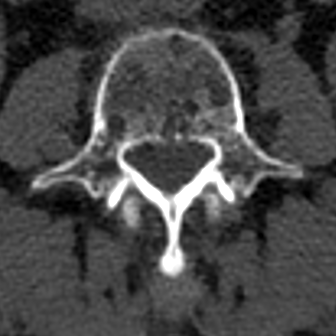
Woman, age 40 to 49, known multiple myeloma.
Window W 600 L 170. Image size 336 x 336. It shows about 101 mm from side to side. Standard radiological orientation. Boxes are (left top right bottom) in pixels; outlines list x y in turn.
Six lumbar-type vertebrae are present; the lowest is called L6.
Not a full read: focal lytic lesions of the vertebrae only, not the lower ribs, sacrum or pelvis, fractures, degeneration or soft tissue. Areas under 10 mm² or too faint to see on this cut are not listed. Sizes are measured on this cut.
Axial CT of the spine, zoomed in, monoenergetic 80 keV image; low-dose technique without contrast.
Region: lumbar spine.
The slice cuts parts of L3 and L4.
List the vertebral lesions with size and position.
- 6 by 5 mm lytic lesion, at (107 116 123 135).
- 6 by 4 mm lytic lesion, at (169 35 183 53).
- 5 by 4 mm lytic lesion, at (182 100 197 114).
- 10 by 7 mm lytic lesion, at (205 80 230 105).